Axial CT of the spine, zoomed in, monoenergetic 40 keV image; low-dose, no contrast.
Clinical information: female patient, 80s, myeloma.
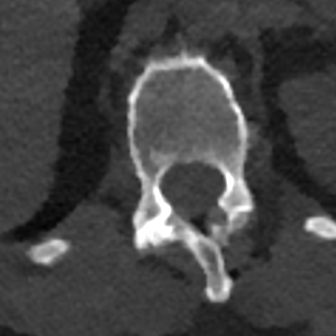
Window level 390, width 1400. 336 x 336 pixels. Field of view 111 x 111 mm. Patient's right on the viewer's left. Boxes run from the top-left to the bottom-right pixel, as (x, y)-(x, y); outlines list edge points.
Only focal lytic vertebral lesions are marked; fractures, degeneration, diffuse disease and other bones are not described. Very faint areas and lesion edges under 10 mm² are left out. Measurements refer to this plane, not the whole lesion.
The slice lies in the thoracic and lumbar spine.
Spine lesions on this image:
No lytic lesion was outlined on this cut.